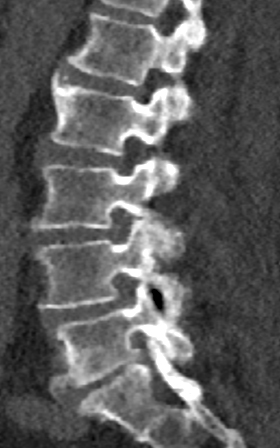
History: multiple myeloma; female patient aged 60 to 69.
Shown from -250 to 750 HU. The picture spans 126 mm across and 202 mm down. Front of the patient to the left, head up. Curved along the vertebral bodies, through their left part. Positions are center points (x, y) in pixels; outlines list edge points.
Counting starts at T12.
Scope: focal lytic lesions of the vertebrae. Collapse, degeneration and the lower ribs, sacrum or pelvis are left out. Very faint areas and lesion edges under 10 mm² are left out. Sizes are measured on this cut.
Sagittal CT reformat of the spine, conventional image; low-dose technique without contrast.
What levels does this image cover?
Levels shown: T12 to L5.
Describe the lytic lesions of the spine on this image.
Osteolytic lesion, 12 mm, at center (110, 109).